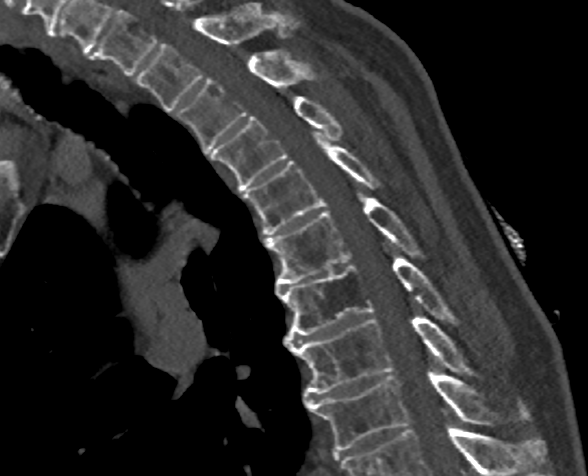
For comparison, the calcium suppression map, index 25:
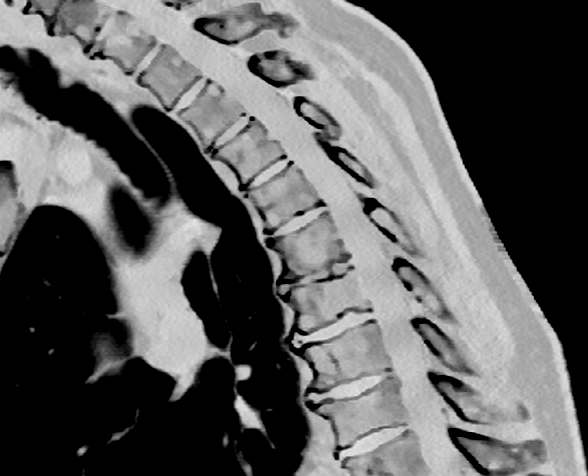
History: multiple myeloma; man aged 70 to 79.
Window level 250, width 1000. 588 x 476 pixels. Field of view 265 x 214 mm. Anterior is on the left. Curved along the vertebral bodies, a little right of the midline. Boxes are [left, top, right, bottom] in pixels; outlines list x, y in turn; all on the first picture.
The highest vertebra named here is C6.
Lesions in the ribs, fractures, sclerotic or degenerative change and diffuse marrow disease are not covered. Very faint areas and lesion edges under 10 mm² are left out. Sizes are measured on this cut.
Top picture: spine CT, sagittal reformat, standard (polyenergetic) image; non-contrast, dual-layer spectral CT.
The image shows C6 to T10.
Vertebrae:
C6: [22, 0, 66, 34]; C7: [56, 0, 110, 54]; T1: [90, 0, 201, 75]; T2: [136, 4, 294, 111]; T3: [176, 51, 306, 153]; T4: [211, 97, 340, 189]; T5: [244, 133, 377, 234]; T6: [265, 199, 419, 286]; T7: [278, 258, 453, 337]; T8: [285, 316, 472, 392]; T9: [304, 371, 527, 453]; T10: [341, 426, 545, 475]
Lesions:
| Finding | Size | Location |
|---|---|---|
| focal osteolytic lesion | 6 by 5 mm | [77, 25, 89, 36] |
| focal osteolytic lesion | 7 by 6 mm | seen as 2 separate areas, of which the first was measured, [127, 22, 139, 34] and [118, 37, 135, 51] |
| focal osteolytic lesion | 10 by 5 mm | [157, 66, 175, 84] |
| focal osteolytic lesion | 5 by 4 mm | [205, 129, 213, 137] |
| focal osteolytic lesion | 6 by 4 mm | [209, 86, 219, 95] |
| focal osteolytic lesion | 20 by 9 mm | outline [246, 133, 250, 133, 255, 139, 256, 144, 254, 146, 254, 151, 260, 159, 260, 165, 253, 169, 248, 177, 242, 175, 240, 172, 240, 169, 246, 163, 247, 151, 244, 147, 245, 142, 242, 139] |
| focal osteolytic lesion | 6 by 3 mm | [305, 105, 314, 114] |
| focal osteolytic lesion | 10 by 7 mm | [268, 179, 287, 196] |
| focal osteolytic lesion | 6 by 5 mm | [268, 214, 280, 225] |
| focal osteolytic lesion | 18 by 13 mm | outline [320, 228, 325, 232, 323, 240, 325, 243, 325, 260, 318, 266, 314, 266, 304, 262, 299, 256, 296, 256, 296, 239, 303, 233, 307, 233, 310, 237, 310, 247, 315, 248, 320, 235, 317, 232] |
| focal osteolytic lesion | 24 by 17 mm | seen as 2 separate areas, of which the first was measured, outline [350, 272, 357, 277, 358, 290, 364, 299, 365, 306, 360, 307, 355, 304, 346, 306, 337, 311, 333, 318, 325, 318, 316, 302, 324, 298, 324, 285, 342, 279] and [300, 315, 316, 326] |
| focal osteolytic lesion | 12 by 8 mm | [315, 348, 334, 372] |
| focal osteolytic lesion | 7 by 4 mm | [357, 339, 366, 354] |
| focal osteolytic lesion | 16 by 12 mm | outline [346, 409, 352, 410, 357, 416, 364, 420, 366, 424, 365, 431, 356, 432, 351, 430, 348, 436, 342, 435, 343, 428, 337, 425, 335, 416, 342, 416] |